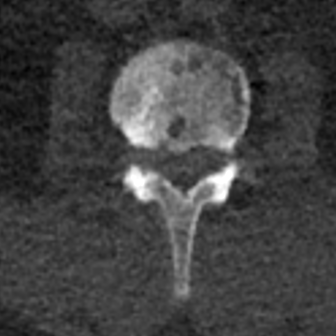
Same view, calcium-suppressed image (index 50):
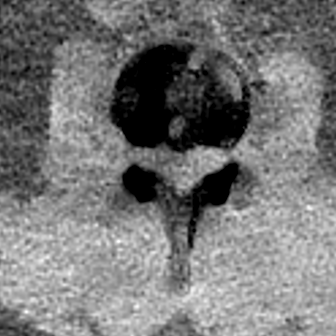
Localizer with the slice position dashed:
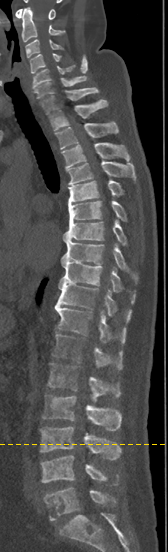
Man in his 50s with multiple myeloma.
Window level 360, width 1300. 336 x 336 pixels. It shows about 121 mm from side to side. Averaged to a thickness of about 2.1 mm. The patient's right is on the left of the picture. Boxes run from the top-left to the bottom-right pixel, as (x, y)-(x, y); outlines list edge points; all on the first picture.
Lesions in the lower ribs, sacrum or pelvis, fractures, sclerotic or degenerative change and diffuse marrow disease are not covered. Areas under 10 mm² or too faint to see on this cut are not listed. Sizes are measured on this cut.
Top picture: spine CT, axial close-up, conventional reconstruction; low-dose, no contrast.
This is L3.
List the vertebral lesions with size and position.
[{"label": "focal lytic lesion", "size": "8 by 5 mm", "location": "(169, 118)-(184, 136)"},
{"label": "focal lytic lesion", "size": "5 by 4 mm", "location": "(188, 56)-(202, 68)"},
{"label": "focal lytic lesion", "size": "16 by 5 mm", "location": "outline (222, 61) (226, 61) (228, 73) (232, 77) (238, 78) (241, 102) (234, 100) (231, 94) (231, 81) (221, 76) (220, 70) (215, 67)"}]